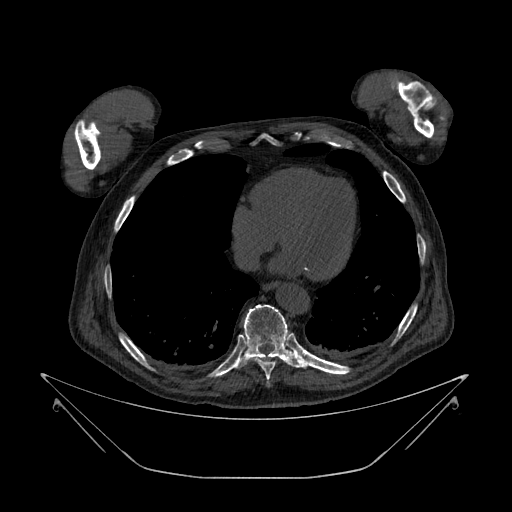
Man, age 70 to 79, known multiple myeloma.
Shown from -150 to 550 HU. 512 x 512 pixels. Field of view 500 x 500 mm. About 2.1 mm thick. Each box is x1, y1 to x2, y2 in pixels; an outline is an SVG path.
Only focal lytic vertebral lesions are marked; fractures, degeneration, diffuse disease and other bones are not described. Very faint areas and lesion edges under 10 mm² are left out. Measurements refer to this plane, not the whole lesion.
Axial CT slice of the trunk, conventional reconstruction; low-dose technique without contrast.
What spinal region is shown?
The slice lies in the thoracic spine.
Vertebra: x1=236 y1=305 x2=303 y2=367.
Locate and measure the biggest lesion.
18 by 14 mm lytic lesion, at x1=251 y1=311 x2=264 y2=327; attenuation near 40 HU.